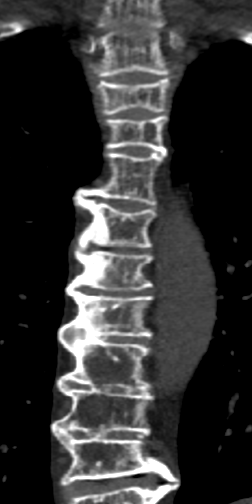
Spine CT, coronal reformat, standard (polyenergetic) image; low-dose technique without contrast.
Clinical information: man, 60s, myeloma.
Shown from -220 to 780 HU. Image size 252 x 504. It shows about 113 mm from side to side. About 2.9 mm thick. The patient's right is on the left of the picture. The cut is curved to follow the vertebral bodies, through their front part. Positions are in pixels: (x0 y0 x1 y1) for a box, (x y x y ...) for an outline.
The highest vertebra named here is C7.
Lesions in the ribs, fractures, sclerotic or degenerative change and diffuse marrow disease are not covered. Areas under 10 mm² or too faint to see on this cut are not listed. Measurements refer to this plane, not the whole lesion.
Vertebrae in view: C7 to T11.
Vertebrae:
C7: (98 0 163 26); T1: (95 28 168 75); T2: (98 79 169 114); T3: (107 117 165 153); T4: (79 153 162 204); T5: (77 197 154 247); T6: (69 249 151 289); T7: (59 288 149 336); T8: (58 334 149 390); T9: (53 384 151 433); T10: (55 432 173 485); T11: (70 485 175 503)
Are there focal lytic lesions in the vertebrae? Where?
10 mm focal lytic lesion, at (111 36 132 47). 4 mm focal lytic lesion, at (139 92 147 99). Focal lytic lesion, 7 mm, at (150 89 158 102). Focal lytic lesion, 8 mm, in 2 parts (size of the first), (143 125 155 141) and (117 129 134 139). Focal lytic lesion, 12 mm, in 2 parts (size of the first), (127 177 147 197) and (129 162 142 174). Focal lytic lesion, 17 mm, at (110 218 143 238). Focal lytic lesion, 14 mm, at (104 307 132 323). Focal lytic lesion, 25 mm, outline (99 347 102 347 104 353 115 362 120 360 116 353 117 350 123 352 132 361 132 372 128 378 134 382 132 384 121 382 98 383 88 374 84 361 95 356). Focal lytic lesion, 30 mm, outline (85 395 133 399 134 419 130 423 122 423 116 421 112 415 105 423 96 427 86 426 77 419 71 418 81 397). 21 mm focal lytic lesion, at (81 443 124 472).
Summary: ten focal lytic lesions. The largest measures 30 mm.